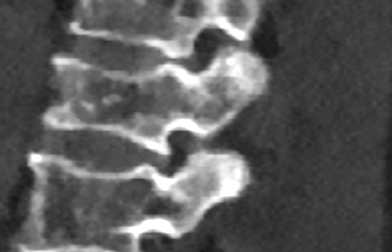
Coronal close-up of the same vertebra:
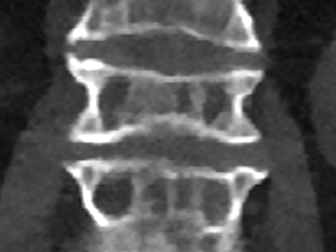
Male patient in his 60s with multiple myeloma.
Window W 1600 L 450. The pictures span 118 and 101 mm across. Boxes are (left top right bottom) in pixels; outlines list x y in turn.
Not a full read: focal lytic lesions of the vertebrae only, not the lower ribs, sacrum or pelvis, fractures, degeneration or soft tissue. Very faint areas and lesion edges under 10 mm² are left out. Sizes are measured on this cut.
Two enlarged CT reformats of a vertebra, sagittal then coronal, 40 keV virtual monoenergetic image; low-dose technique without contrast.
Region: thoracic and lumbar spine.
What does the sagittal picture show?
Osteolytic lesion, partly visible, seen as 2 separate areas, (181 0 202 17) and (152 0 174 13).
Osteolytic lesion, 22 mm, at (87 76 155 123).
Osteolytic lesion, 23 mm, seen as 2 separate areas, of which the first was measured, (44 165 85 238) and outline (132 179 149 181 150 195 144 200 147 202 157 199 165 205 165 209 157 214 148 214 143 208 136 208 124 221 112 226 101 213 112 199 116 185).
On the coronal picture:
Osteolytic lesion, 17 mm, at (99 76 128 129).
Osteolytic lesion, 13 mm, seen as 2 separate areas, of which the first was measured, (203 82 231 123) and (177 85 189 111).
Osteolytic lesion, 14 mm, at (92 173 132 215).
Osteolytic lesion, 12 mm, seen as 3 separate areas, of which the first was measured, (203 181 228 219), (145 179 166 211) and (198 236 215 251).